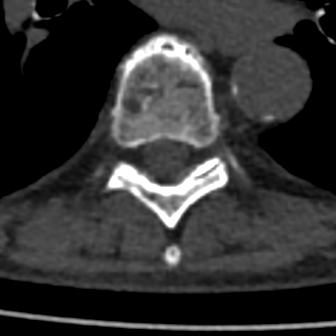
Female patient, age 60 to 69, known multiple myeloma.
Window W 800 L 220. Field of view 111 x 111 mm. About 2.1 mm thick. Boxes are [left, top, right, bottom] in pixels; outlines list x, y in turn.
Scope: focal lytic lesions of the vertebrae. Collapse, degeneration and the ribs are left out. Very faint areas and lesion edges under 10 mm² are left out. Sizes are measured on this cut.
Transverse CT image centered on the spine, standard (polyenergetic) image; unenhanced low-dose dual-energy scan.
The slice lies in the thoracic spine.
Lesions:
- Osteolytic lesion, 0.6 x 0.4 cm, at [123, 97, 139, 112].
- Osteolytic lesion, 0.6 x 0.3 cm, at [177, 79, 196, 87].